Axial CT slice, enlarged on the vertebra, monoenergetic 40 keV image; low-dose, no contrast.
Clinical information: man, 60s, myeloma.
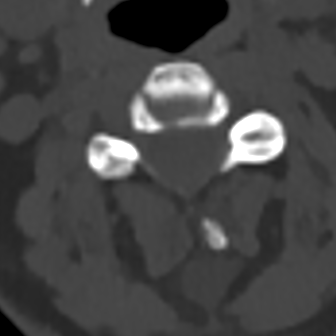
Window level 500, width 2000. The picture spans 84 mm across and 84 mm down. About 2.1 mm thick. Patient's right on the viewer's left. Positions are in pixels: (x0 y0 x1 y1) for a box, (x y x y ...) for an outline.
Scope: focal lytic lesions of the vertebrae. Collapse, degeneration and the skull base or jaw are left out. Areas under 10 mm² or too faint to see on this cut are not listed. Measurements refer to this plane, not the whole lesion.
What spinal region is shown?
Cervical spine.
Levels in the slice: C3 and C4.
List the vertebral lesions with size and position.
No focal lytic lesion is marked on this image.